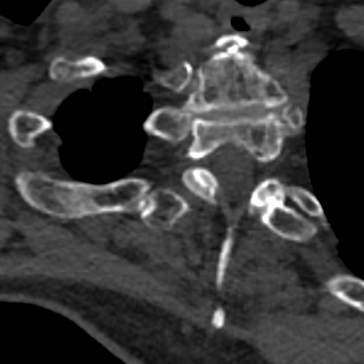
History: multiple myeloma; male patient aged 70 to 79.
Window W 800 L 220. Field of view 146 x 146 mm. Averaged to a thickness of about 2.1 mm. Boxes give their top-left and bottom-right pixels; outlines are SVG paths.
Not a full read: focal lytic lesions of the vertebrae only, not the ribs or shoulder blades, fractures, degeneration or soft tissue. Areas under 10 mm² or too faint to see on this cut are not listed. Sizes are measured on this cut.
Spine CT, axial close-up, conventional image; low-dose, no contrast.
Region: cervical and thoracic spine.
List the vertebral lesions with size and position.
7 by 5 mm lytic lesion, at x1=203 y1=87 x2=216 y2=100. 7 by 4 mm lytic lesion, at x1=265 y1=82 x2=279 y2=95. 7 by 5 mm lytic lesion, at x1=251 y1=128 x2=264 y2=144.
In all, three lytic lesions on this image.